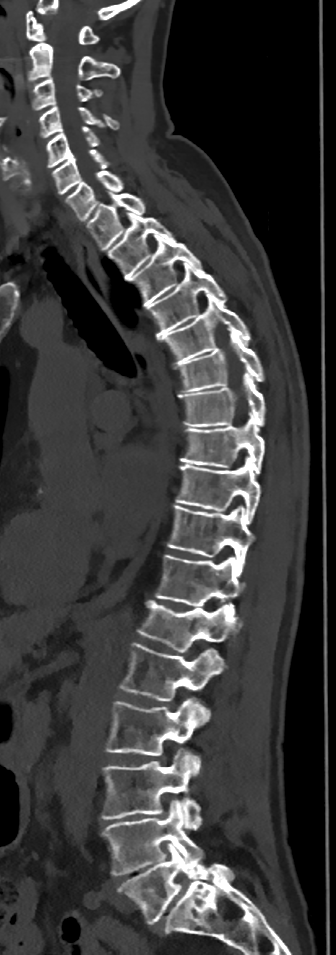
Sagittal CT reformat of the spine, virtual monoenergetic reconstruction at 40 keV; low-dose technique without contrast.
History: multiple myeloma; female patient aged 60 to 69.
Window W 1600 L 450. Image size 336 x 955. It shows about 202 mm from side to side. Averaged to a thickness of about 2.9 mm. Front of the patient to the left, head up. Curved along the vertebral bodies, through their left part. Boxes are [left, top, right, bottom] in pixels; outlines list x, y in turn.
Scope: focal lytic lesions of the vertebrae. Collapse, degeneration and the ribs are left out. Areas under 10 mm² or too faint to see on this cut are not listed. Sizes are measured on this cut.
Vertebrae in view: C1 to L5.
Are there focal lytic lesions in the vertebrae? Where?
5 mm lytic lesion, at [82, 64, 89, 70].
6 mm lytic lesion, at [39, 85, 49, 92].
4 mm lytic lesion, at [63, 168, 68, 174].
14 mm lytic lesion, at [92, 221, 109, 242].
7 mm lytic lesion, in 2 parts (size of the first), [127, 255, 135, 265] and [120, 245, 127, 252].
9 mm lytic lesion, at [208, 475, 218, 487].
17 mm lytic lesion, in 2 parts (size of the first), [203, 518, 230, 538] and [195, 526, 200, 537].
7 mm lytic lesion, at [169, 567, 176, 577].
8 mm lytic lesion, at [195, 567, 203, 579].
10 mm lytic lesion, at [189, 618, 198, 633].
17 mm lytic lesion, at [133, 659, 148, 686].
14 mm lytic lesion, at [116, 724, 125, 747].
14 mm lytic lesion, at [127, 798, 148, 809].
18 mm lytic lesion, outline [152, 871, 156, 871, 163, 879, 163, 888, 166, 893, 165, 898, 162, 898, 156, 894, 154, 885, 142, 884, 147, 883, 149, 881, 149, 877].